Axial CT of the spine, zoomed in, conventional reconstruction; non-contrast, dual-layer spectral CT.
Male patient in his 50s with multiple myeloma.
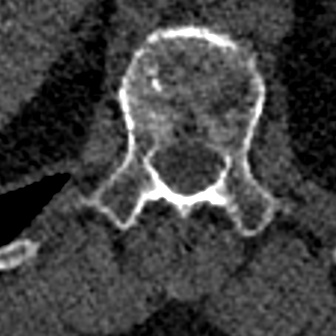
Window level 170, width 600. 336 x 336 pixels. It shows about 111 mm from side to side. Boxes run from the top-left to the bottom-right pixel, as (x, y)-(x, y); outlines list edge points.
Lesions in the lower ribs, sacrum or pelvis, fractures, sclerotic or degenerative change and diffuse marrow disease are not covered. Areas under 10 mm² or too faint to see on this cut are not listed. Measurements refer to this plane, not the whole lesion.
The slice lies in the lumbar spine.
Vertebra: (81, 26)-(279, 235).
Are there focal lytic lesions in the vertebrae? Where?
1.1 x 0.5 cm focal lytic lesion, outline (137, 132) (146, 132) (151, 136) (151, 148) (146, 151) (141, 164) (138, 163) (138, 148) (135, 142). Focal lytic lesion, 0.6 x 0.5 cm, at (158, 64)-(172, 81). Focal lytic lesion, 1.7 x 0.9 cm, outline (231, 73) (240, 82) (247, 79) (249, 91) (242, 98) (239, 94) (237, 106) (230, 108) (221, 119) (218, 119) (209, 113) (209, 103) (216, 102) (227, 94) (235, 97) (235, 90) (230, 89) (231, 83) (227, 80) (227, 76).
In all, three focal lytic lesions on this image. The largest measures 1.7 x 0.9 cm.